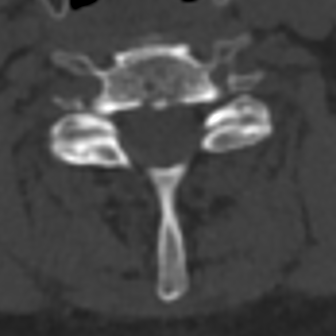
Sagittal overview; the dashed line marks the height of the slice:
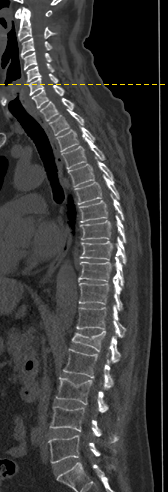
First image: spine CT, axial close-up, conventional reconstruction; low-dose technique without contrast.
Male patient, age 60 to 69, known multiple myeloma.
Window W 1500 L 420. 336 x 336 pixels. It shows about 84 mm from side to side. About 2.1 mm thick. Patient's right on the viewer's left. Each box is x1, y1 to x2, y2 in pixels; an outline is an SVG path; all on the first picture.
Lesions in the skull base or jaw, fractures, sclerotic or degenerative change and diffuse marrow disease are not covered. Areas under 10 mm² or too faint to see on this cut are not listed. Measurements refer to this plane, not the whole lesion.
Levels in the slice: C6 and C7.
Recorded lesions:
No focal lytic lesion is marked on this image.